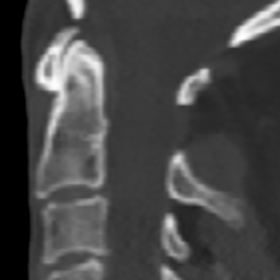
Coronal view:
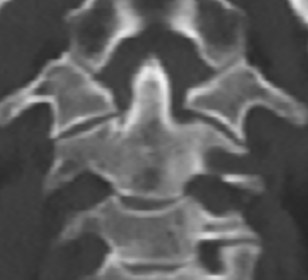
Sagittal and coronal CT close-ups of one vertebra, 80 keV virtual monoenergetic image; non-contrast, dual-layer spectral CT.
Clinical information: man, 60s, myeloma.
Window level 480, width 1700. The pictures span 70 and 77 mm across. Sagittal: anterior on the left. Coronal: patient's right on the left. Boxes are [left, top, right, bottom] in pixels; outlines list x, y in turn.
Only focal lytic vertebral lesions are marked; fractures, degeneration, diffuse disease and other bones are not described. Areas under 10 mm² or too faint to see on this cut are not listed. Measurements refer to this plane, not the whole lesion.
Cervical spine.
Centered on C2. Also in view: C1, C3 and C4.
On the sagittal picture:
[{"label": "lytic lesion", "size": "5 x 3 mm", "location": "[83, 156, 94, 176]"}]
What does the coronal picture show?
[{"label": "lytic lesion", "size": "8 x 5 mm", "location": "[133, 167, 162, 189]"}]
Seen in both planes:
Sagittal [83, 156, 94, 176] matches coronal [133, 167, 162, 189].